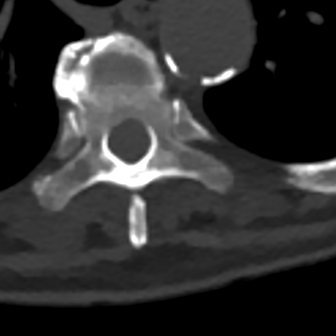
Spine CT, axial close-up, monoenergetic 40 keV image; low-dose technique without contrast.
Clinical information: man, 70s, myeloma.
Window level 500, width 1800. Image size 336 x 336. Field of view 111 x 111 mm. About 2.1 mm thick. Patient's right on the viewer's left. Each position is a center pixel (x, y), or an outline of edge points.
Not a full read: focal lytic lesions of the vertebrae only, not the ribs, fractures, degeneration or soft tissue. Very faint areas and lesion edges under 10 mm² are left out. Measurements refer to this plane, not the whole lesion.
The slice lies in the thoracic spine.
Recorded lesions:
No focal lytic lesion is marked on this image.